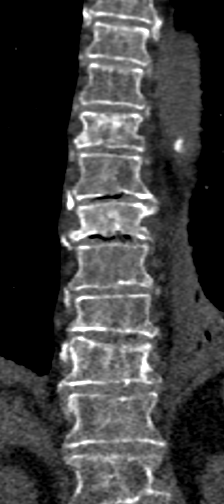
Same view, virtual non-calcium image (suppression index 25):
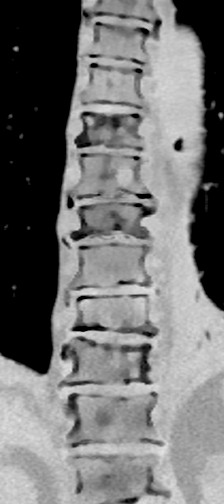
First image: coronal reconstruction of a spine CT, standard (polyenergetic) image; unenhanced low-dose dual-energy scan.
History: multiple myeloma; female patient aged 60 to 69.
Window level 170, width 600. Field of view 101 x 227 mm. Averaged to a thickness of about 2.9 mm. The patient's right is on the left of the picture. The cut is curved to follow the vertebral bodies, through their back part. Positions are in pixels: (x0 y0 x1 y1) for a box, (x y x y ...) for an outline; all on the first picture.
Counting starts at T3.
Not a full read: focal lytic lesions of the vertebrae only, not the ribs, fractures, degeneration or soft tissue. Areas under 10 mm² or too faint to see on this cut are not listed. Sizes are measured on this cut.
Levels shown: T3 to L1.
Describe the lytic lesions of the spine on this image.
- Osteolytic lesion, partly visible, at (132 0 142 14).
- Osteolytic lesion, 12 x 5 mm, at (118 128 139 143).
- Osteolytic lesion, 10 x 8 mm, at (115 164 133 183).
- Osteolytic lesion, 6 x 4 mm, at (135 299 144 311).